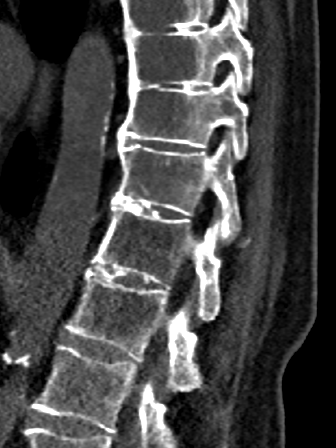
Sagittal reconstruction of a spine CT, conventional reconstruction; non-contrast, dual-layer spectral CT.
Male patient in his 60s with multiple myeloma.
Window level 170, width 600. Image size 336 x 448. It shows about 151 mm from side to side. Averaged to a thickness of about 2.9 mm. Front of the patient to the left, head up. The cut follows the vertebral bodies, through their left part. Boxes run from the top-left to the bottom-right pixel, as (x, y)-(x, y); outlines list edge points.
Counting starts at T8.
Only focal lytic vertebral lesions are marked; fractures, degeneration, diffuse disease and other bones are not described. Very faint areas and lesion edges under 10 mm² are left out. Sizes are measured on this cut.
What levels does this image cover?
Levels shown: T8 to L3.
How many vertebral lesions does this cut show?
Seven focal lytic lesions.
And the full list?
Focal lytic lesion, partly visible, outline (131, 0) (182, 0) (186, 6) (185, 19) (175, 19) (166, 26) (136, 26) (135, 20) (131, 16).
Focal lytic lesion, 30 mm, outline (150, 35) (182, 36) (195, 44) (193, 77) (160, 82) (142, 81) (137, 76) (140, 67) (135, 53) (140, 39).
Focal lytic lesion, 23 mm, outline (151, 89) (175, 93) (171, 122) (177, 125) (173, 130) (166, 128) (157, 130) (155, 127) (142, 126) (137, 121) (135, 117) (137, 97) (141, 91).
Focal lytic lesion, 6 mm, at (222, 101)-(232, 110).
Focal lytic lesion, 32 mm, outline (141, 150) (165, 156) (166, 165) (170, 163) (170, 156) (184, 164) (195, 164) (198, 166) (195, 174) (199, 178) (180, 183) (177, 203) (147, 199) (131, 187) (135, 182) (131, 168) (136, 154).
Focal lytic lesion, 34 mm, outline (125, 212) (138, 220) (169, 226) (171, 246) (165, 251) (165, 257) (170, 267) (164, 276) (122, 265) (109, 250) (116, 227).
Focal lytic lesion, 31 mm, outline (97, 285) (112, 288) (114, 292) (120, 290) (136, 292) (140, 296) (153, 296) (158, 307) (154, 318) (145, 320) (132, 338) (125, 335) (108, 339) (107, 331) (97, 329) (94, 325) (92, 289).